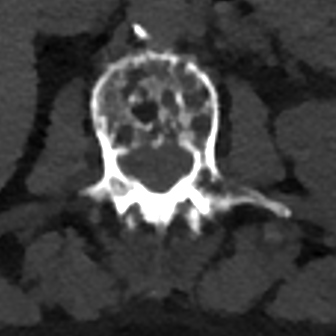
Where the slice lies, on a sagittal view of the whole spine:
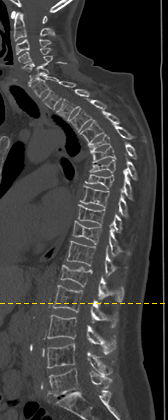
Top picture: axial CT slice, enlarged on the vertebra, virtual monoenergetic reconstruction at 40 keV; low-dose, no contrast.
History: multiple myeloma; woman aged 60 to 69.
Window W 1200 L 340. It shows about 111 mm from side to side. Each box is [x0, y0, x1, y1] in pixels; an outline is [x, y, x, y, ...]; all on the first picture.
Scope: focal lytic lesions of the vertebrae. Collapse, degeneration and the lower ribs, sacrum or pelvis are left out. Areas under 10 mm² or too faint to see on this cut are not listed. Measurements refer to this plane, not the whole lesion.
Level: L2.
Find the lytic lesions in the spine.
- 2.8 x 1.7 cm lytic lesion, in 3 parts (size of the first), outline [151, 63, 162, 66, 166, 73, 161, 77, 150, 74, 139, 80, 137, 85, 145, 90, 147, 98, 158, 103, 161, 102, 161, 94, 165, 90, 172, 94, 178, 111, 173, 114, 164, 106, 157, 112, 157, 119, 161, 124, 168, 120, 174, 128, 180, 126, 173, 142, 162, 133, 156, 139, 145, 142, 140, 134, 142, 131, 150, 131, 154, 123, 144, 123, 132, 112, 132, 108, 142, 101, 140, 93, 134, 90, 125, 99, 120, 94, 128, 82, 126, 73, 130, 69, 138, 69], outline [180, 63, 184, 65, 184, 73, 193, 77, 196, 87, 204, 87, 207, 90, 207, 100, 199, 111, 210, 117, 210, 129, 199, 148, 194, 144, 196, 134, 191, 129, 194, 113, 185, 102, 185, 88, 180, 83, 179, 73, 176, 70] and outline [109, 90, 112, 90, 115, 96, 116, 114, 119, 119, 114, 123, 129, 125, 134, 132, 133, 138, 126, 145, 116, 142, 117, 136, 108, 132, 105, 94].